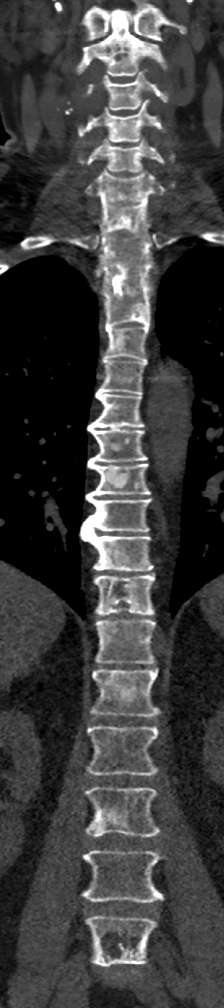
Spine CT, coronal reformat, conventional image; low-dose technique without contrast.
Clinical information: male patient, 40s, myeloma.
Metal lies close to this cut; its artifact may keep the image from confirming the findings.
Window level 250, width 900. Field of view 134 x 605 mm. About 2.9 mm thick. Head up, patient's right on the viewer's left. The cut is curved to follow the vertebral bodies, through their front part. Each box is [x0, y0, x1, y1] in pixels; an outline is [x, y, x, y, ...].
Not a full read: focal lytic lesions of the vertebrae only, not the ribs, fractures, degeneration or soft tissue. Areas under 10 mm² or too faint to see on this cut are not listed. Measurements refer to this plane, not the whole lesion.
Levels shown: C1 to L5.
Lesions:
| Finding | Size | Location |
|---|---|---|
| lytic lesion | 8 x 4 mm | [115, 53, 126, 60] |
| lytic lesion | 10 x 8 mm | [112, 582, 126, 596] |
| lytic lesion | 8 x 4 mm | [117, 601, 129, 607] |
| lytic lesion | 24 x 16 mm | outline [109, 930, 119, 935, 124, 934, 127, 938, 132, 936, 137, 937, 139, 941, 134, 948, 129, 946, 126, 947, 121, 942, 119, 942, 117, 946, 120, 953, 117, 957, 112, 957, 108, 954, 108, 951, 106, 949, 103, 949, 101, 946, 101, 937] |